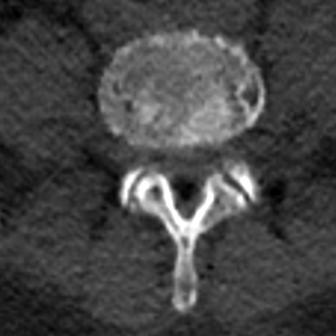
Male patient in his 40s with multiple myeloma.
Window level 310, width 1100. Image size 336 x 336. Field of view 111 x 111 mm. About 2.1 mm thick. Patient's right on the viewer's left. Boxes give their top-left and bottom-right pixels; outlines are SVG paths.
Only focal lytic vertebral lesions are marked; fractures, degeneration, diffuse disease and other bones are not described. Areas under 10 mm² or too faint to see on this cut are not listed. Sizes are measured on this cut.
Axial CT slice, enlarged on the vertebra, conventional reconstruction; low-dose, no contrast.
Region: lumbar spine.
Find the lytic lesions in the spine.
4 x 3 mm focal lytic lesion, at x1=125 y1=100 x2=133 y2=111. Focal lytic lesion, 6 x 5 mm, at x1=243 y1=88 x2=257 y2=105.
In all, two focal lytic lesions on this image. Largest: 6 x 5 mm.